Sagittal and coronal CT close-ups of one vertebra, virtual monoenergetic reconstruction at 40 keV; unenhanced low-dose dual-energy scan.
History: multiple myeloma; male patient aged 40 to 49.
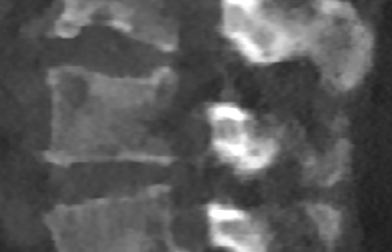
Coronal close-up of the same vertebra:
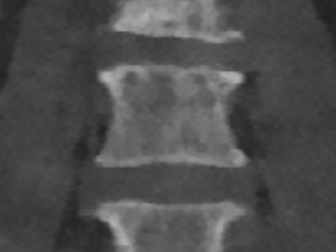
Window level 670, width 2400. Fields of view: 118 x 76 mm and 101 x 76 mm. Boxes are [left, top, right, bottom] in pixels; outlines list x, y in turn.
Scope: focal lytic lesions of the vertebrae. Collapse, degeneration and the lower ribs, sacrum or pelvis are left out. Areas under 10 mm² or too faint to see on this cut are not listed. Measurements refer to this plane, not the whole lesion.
Region: lumbar spine.
The pictures are centered on L4. Also in view: L3 and L5.
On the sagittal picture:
12 x 8 mm focal lytic lesion, at [59, 72, 87, 107].
8 x 7 mm focal lytic lesion, at [144, 113, 168, 136].
7 x 5 mm focal lytic lesion, at [156, 80, 177, 97].
5 x 3 mm focal lytic lesion, at [146, 222, 161, 233].
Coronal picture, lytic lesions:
12 x 8 mm focal lytic lesion, at [149, 73, 174, 112].
5 x 5 mm focal lytic lesion, at [201, 89, 217, 106].
12 x 8 mm focal lytic lesion, at [167, 214, 203, 242].
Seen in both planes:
The lesion at [59, 72, 87, 107] (sagittal) is the one at [149, 73, 174, 112] (coronal): 8 mm front to back, 8 mm side to side, 12 mm tall.